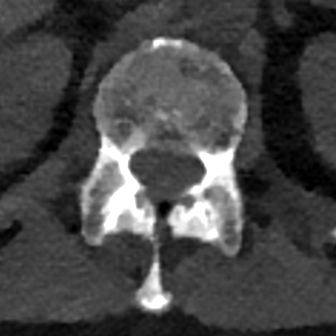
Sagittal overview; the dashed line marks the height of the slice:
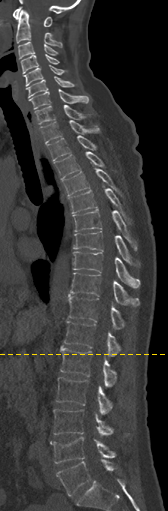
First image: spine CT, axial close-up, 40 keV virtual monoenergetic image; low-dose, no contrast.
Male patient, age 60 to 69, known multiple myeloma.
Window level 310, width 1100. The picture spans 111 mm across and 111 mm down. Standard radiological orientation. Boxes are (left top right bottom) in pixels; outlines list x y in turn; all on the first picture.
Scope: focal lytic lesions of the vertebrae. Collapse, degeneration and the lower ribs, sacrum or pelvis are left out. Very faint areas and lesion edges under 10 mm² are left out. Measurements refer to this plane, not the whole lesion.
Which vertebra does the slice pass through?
Levels in the slice: T12 and L1.
The vertebra's cross-section is at (79 37 246 253).
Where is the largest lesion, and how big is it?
Lytic lesion, 9 x 5 mm, at (216 120 234 145).
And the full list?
Lytic lesion, 7 x 2 mm, at (116 111 135 119).
Lytic lesion, 7 x 5 mm, seen as 2 separate areas, of which the first was measured, (199 68 218 82) and (180 60 195 75).
Lytic lesion, 9 x 5 mm, at (216 120 234 145).